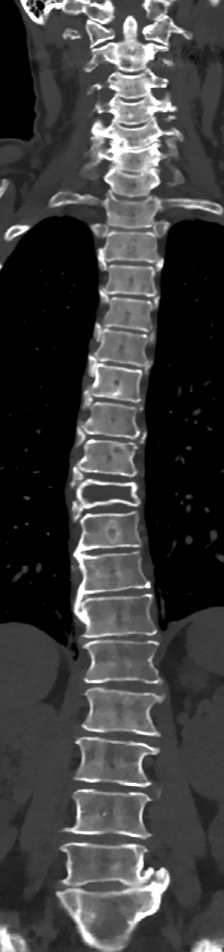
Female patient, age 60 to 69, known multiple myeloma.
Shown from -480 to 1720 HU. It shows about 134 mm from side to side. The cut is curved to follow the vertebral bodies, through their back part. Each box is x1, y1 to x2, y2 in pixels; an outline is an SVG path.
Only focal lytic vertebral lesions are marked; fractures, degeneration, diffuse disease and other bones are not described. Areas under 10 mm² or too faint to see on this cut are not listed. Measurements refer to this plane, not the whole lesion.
Coronal CT reformat of the spine, 40 keV virtual monoenergetic image; unenhanced low-dose dual-energy scan.
Levels shown: C1 to L5.
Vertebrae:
C1: x1=64 y1=16 x2=189 y2=47; C2: x1=84 y1=16 x2=172 y2=70; C3: x1=88 y1=68 x2=168 y2=98; C4: x1=94 y1=93 x2=176 y2=124; C5: x1=91 y1=116 x2=182 y2=148; C6: x1=90 y1=138 x2=178 y2=171; C7: x1=80 y1=157 x2=184 y2=196; T1: x1=104 y1=191 x2=159 y2=228; T2: x1=103 y1=231 x2=157 y2=262; T3: x1=104 y1=265 x2=156 y2=296; T4: x1=103 y1=297 x2=151 y2=331; T5: x1=95 y1=329 x2=147 y2=366; T6: x1=90 y1=364 x2=141 y2=401; T7: x1=84 y1=402 x2=138 y2=438; T8: x1=78 y1=440 x2=137 y2=475; T9: x1=77 y1=480 x2=140 y2=507; T10: x1=75 y1=512 x2=140 y2=553; T11: x1=75 y1=552 x2=149 y2=599; T12: x1=74 y1=595 x2=156 y2=637; L1: x1=83 y1=640 x2=161 y2=682; L2: x1=82 y1=688 x2=163 y2=735; L3: x1=74 y1=737 x2=159 y2=786; L4: x1=64 y1=789 x2=150 y2=837; L5: x1=61 y1=842 x2=162 y2=884
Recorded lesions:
Osteolytic lesion, 5 x 3 mm, at x1=123 y1=60 x2=130 y2=65.
Osteolytic lesion, 31 x 10 mm, at x1=83 y1=485 x2=134 y2=501.
Osteolytic lesion, 6 x 5 mm, at x1=108 y1=529 x2=115 y2=537.